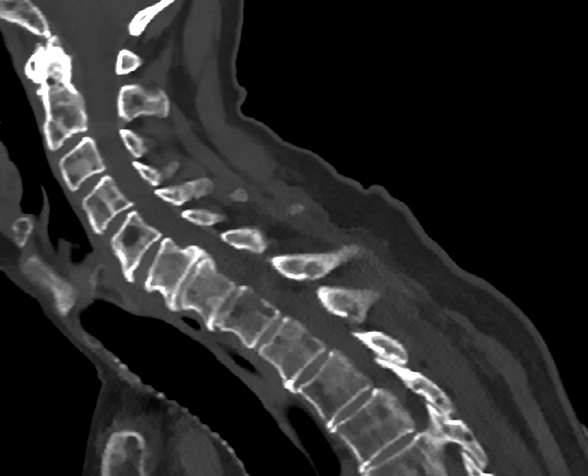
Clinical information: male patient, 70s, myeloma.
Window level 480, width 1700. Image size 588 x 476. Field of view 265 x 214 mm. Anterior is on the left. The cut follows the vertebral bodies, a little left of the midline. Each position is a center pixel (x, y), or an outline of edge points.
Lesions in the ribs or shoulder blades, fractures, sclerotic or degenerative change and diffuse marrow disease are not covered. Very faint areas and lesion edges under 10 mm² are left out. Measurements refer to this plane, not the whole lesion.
Sagittal reconstruction of a spine CT, monoenergetic 40 keV image; low-dose technique without contrast.
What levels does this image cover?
Vertebrae in view: C1 to T6.
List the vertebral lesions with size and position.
4 x 3 mm focal osteolytic lesion, at center (49, 81).
12 x 6 mm focal osteolytic lesion, at center (63, 117).
4 x 4 mm focal osteolytic lesion, at center (58, 134).
11 x 5 mm focal osteolytic lesion, at center (97, 205).
5 x 3 mm focal osteolytic lesion, at center (120, 204).
10 x 8 mm focal osteolytic lesion, outline (126, 226) (136, 226) (142, 233) (132, 247) (126, 246) (122, 240).
6 x 6 mm focal osteolytic lesion, at center (238, 311).
7 x 3 mm focal osteolytic lesion, at center (310, 344).
16 x 7 mm focal osteolytic lesion, outline (315, 381) (321, 384) (323, 392) (331, 400) (333, 410) (325, 412) (319, 397) (317, 395) (311, 396) (308, 393) (307, 389).
19 x 10 mm focal osteolytic lesion, outline (362, 418) (366, 421) (360, 428) (358, 437) (368, 437) (371, 444) (368, 451) (368, 457) (366, 458) (360, 454) (360, 450) (355, 442) (358, 439) (356, 436) (349, 432) (345, 427) (347, 422) (353, 419).
6 x 4 mm focal osteolytic lesion, at center (383, 413).
Partly shown focal osteolytic lesion, at center (420, 469).